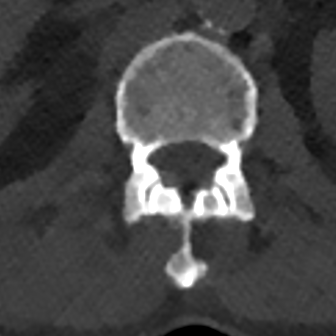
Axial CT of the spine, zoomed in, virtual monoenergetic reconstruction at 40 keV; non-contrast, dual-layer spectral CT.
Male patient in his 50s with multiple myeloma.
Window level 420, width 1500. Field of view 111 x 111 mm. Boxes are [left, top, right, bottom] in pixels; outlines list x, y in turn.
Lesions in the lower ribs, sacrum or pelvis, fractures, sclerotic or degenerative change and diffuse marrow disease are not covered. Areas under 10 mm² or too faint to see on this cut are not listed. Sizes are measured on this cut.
Region: lumbar spine.
The slice cuts parts of L1 and L2.
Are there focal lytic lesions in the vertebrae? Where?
No lytic lesion was outlined on this cut.